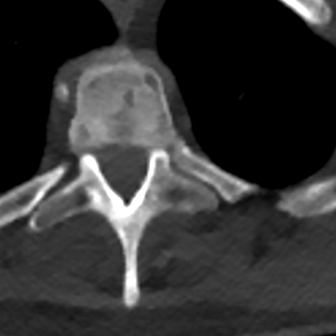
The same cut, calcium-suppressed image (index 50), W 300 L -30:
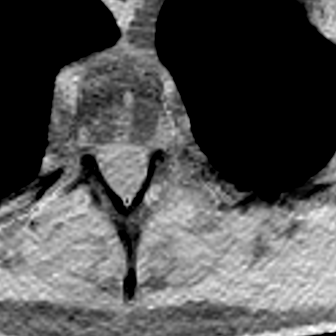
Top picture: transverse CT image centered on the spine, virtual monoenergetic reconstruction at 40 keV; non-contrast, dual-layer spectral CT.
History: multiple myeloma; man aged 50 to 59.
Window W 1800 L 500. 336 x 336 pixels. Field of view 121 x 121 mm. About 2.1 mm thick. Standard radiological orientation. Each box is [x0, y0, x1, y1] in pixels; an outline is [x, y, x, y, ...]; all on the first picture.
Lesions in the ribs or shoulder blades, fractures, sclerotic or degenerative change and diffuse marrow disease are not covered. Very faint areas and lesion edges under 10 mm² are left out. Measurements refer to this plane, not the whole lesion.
Region: thoracic spine.
The slice cuts parts of T2 and T3.
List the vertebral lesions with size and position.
5 mm focal lytic lesion, at [123, 90, 132, 104].
7 mm focal lytic lesion, at [145, 73, 157, 90].